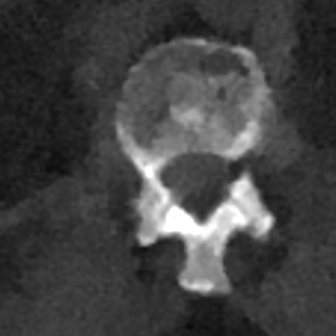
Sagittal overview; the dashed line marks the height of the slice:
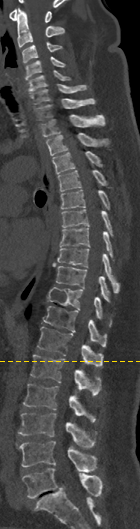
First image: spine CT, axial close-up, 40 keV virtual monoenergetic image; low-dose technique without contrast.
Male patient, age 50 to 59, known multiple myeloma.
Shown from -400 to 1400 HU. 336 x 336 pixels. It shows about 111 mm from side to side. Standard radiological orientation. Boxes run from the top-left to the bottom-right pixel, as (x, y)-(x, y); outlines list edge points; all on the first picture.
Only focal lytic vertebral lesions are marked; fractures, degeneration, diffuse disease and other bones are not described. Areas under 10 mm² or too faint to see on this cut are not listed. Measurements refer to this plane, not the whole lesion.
The slice cuts parts of T12 and L1.
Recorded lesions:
18 x 9 mm focal lytic lesion, at (196, 48)-(248, 76). 4 x 3 mm focal lytic lesion, at (217, 87)-(225, 100).
Total: two focal lytic lesions. Largest: 18 x 9 mm.